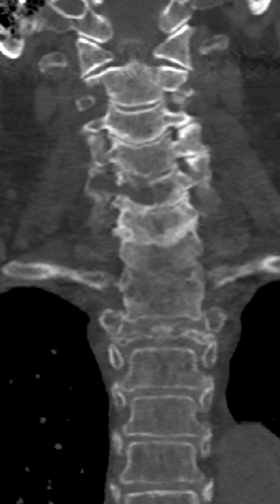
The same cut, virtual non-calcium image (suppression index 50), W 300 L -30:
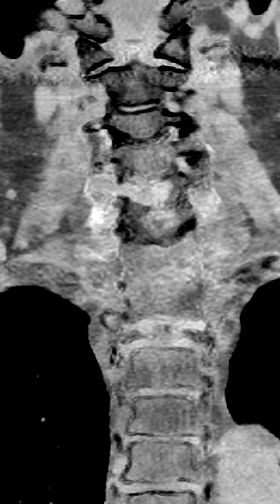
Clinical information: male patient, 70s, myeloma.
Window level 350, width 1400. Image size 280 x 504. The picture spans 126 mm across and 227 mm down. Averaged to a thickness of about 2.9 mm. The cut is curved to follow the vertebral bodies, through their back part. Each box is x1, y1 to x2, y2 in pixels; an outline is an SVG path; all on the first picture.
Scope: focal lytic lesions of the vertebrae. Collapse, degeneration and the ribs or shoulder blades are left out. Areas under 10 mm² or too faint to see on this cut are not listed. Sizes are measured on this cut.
First image: spine CT, coronal reformat, standard (polyenergetic) image; low-dose, no contrast.
The image shows C1 to T6.
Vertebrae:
C1: x1=38 y1=25 x2=228 y2=77
C2: x1=75 y1=61 x2=194 y2=110
C3: x1=80 y1=99 x2=198 y2=143
C4: x1=86 y1=125 x2=209 y2=176
C5: x1=86 y1=154 x2=211 y2=206
C6: x1=89 y1=184 x2=220 y2=239
C7: x1=112 y1=224 x2=202 y2=272
T1: x1=119 y1=263 x2=205 y2=321
T2: x1=120 y1=311 x2=209 y2=342
T3: x1=121 y1=346 x2=205 y2=390
T4: x1=123 y1=395 x2=200 y2=436
T5: x1=121 y1=441 x2=202 y2=483
T6: x1=125 y1=491 x2=198 y2=503
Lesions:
22 x 9 mm osteolytic lesion, at x1=121 y1=183 x2=170 y2=203. 11 x 6 mm osteolytic lesion, at x1=132 y1=448 x2=144 y2=472.
In all, two osteolytic lesions on this image. The largest measures 22 x 9 mm.